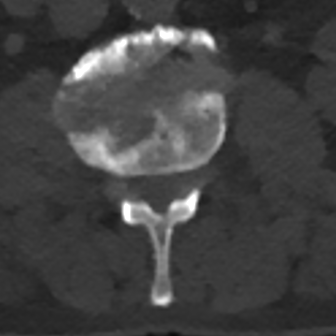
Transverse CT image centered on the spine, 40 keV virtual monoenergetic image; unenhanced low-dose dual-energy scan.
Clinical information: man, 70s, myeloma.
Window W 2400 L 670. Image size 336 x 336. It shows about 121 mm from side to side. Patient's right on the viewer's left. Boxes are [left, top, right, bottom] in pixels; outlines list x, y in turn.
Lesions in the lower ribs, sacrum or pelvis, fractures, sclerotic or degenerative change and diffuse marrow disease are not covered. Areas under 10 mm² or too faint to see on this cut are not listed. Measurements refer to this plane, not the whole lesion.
Region: lumbar spine.
Levels in the slice: L2 and L3.
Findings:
No lytic lesion is recorded on this cut.